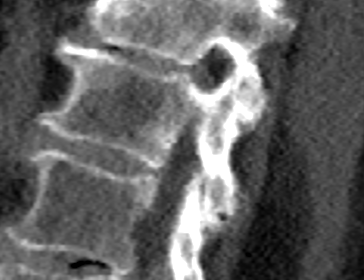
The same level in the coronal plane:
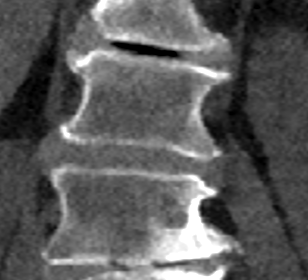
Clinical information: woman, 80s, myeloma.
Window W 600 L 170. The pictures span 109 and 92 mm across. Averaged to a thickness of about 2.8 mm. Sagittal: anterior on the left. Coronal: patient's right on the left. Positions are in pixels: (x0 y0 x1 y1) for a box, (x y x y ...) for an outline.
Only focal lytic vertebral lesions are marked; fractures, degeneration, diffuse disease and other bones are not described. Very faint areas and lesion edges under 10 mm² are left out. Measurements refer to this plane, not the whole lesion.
Two enlarged CT reformats of a vertebra, sagittal then coronal, virtual monoenergetic reconstruction at 80 keV; low-dose, no contrast.
Thoracic and lumbar spine.
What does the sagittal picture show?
No lytic lesion was outlined on this cut.
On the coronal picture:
5 by 4 mm osteolytic lesion, at (160 197 174 210).